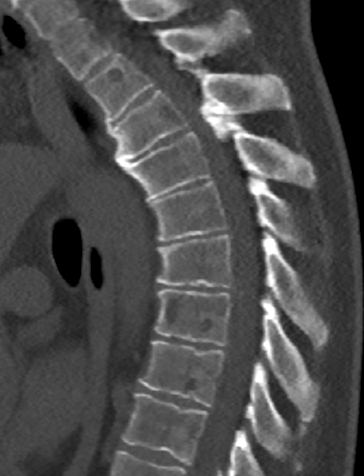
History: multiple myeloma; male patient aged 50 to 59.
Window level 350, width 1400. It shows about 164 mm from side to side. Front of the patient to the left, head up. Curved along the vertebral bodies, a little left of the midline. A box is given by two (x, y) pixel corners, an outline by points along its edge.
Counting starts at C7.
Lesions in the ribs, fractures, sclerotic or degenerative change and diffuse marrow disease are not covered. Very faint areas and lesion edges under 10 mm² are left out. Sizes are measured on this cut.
Sagittal reconstruction of a spine CT, conventional reconstruction; low-dose, no contrast.
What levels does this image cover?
The image shows C7 to T10.
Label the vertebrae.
C7: (24, 0)-(77, 38); T1: (53, 0)-(184, 79); T2: (85, 10)-(249, 122); T3: (107, 71)-(290, 162); T4: (120, 115)-(314, 200); T5: (150, 177)-(299, 245); T6: (157, 233)-(327, 349); T7: (155, 289)-(319, 420); T8: (140, 341)-(284, 448); T9: (122, 393)-(260, 475); T10: (109, 451)-(221, 475)
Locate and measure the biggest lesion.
Focal osteolytic lesion, 1.3 x 0.6 cm, at (165, 298)-(180, 325).
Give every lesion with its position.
Focal osteolytic lesion, 0.4 x 0.4 cm, at (79, 54)-(88, 62).
Focal osteolytic lesion, 0.7 x 0.6 cm, at (108, 68)-(121, 81).
Focal osteolytic lesion, 0.9 x 0.5 cm, at (161, 107)-(177, 120).
Focal osteolytic lesion, 1.3 x 0.6 cm, at (165, 298)-(180, 325).
Focal osteolytic lesion, 0.8 x 0.6 cm, at (201, 318)-(218, 332).
Focal osteolytic lesion, 0.6 x 0.5 cm, at (185, 379)-(195, 389).